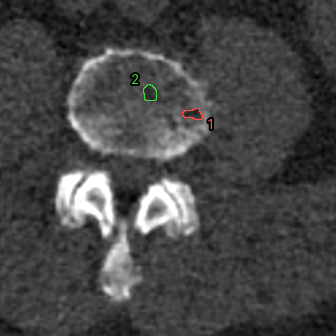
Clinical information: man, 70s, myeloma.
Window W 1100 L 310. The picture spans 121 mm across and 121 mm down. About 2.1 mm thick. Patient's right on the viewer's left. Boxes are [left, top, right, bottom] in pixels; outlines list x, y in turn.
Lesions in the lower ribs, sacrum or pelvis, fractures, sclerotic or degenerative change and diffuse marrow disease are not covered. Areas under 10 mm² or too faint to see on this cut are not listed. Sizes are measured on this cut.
Axial CT slice, enlarged on the vertebra, conventional reconstruction; low-dose, no contrast.
The slice lies in the lumbar spine.
The slice cuts parts of L3 and L4.
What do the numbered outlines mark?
1. Osteolytic lesion, 7 x 3 mm, at [183, 109, 201, 118].
2. Osteolytic lesion, 6 x 4 mm, at [144, 85, 155, 99].